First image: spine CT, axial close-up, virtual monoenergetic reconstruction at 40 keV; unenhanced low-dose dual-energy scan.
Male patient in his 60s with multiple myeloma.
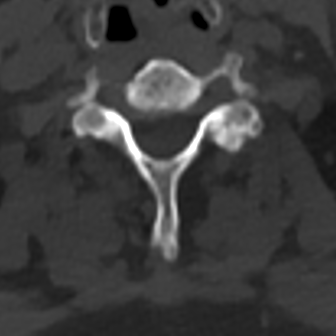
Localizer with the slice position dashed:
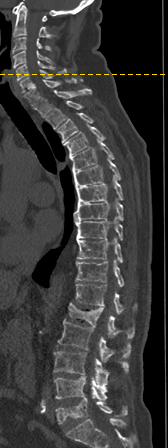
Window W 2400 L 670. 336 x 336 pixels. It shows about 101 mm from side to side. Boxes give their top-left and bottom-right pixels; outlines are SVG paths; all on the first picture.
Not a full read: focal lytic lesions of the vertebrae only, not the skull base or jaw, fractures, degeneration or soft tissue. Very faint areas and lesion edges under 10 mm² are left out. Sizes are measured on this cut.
Levels in the slice: C5 and C6.
Lesions:
No lytic lesion is recorded on this cut.